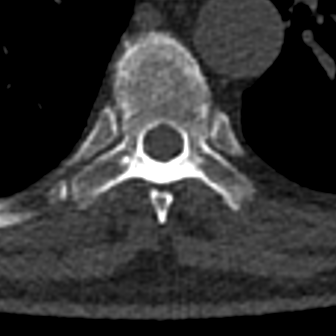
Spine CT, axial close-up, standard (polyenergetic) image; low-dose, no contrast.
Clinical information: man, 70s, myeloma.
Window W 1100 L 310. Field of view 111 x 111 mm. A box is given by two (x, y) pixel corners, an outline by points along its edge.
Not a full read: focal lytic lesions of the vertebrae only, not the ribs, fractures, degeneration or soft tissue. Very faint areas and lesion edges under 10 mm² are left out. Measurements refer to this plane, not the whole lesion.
The slice lies in the thoracic spine.
The vertebra's cross-section is at (72, 35)-(253, 209).
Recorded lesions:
No focal lytic lesion is marked on this image.